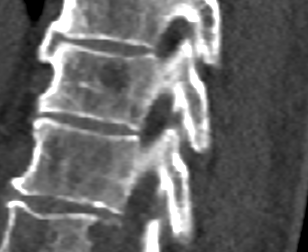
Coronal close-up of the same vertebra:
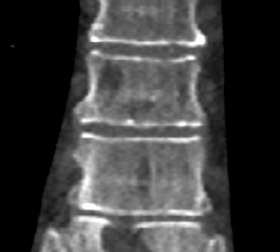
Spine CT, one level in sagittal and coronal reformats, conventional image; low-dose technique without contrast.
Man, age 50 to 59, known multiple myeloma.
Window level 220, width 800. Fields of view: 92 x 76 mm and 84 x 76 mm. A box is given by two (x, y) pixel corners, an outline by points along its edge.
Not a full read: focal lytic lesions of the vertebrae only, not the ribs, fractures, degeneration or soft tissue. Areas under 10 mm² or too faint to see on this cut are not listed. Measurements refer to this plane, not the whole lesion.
Thoracic spine.
The pictures are centered on T9. Neighbors in view: T8, T10 and T11.
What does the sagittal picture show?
10 mm focal osteolytic lesion, at (100, 61)-(126, 92). Focal osteolytic lesion, 10 mm, at (48, 138)-(65, 172). Partly shown focal osteolytic lesion, at (12, 212)-(56, 251).
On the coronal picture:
Focal osteolytic lesion, 9 mm, at (99, 60)-(121, 89). Focal osteolytic lesion, 7 mm, at (137, 158)-(151, 179).
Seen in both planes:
Sagittal (100, 61)-(126, 92) matches coronal (99, 60)-(121, 89); AP 8 mm, transverse 7 mm, craniocaudal 9 mm.